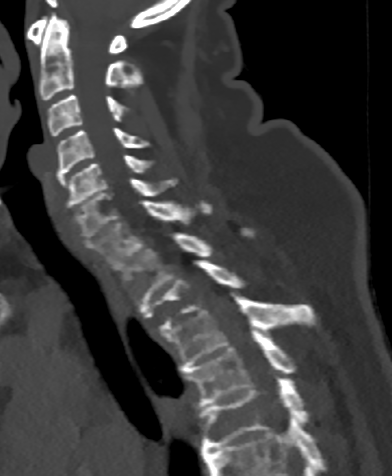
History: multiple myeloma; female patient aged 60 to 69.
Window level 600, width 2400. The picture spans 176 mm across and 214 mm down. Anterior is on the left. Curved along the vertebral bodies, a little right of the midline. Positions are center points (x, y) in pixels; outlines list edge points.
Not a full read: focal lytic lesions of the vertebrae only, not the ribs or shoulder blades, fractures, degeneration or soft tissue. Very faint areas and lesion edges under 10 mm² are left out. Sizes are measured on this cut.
Sagittal CT reformat of the spine, virtual monoenergetic reconstruction at 40 keV; non-contrast, dual-layer spectral CT.
Levels shown: C1 to T6.
Recorded lesions:
0.8 x 0.5 cm focal lytic lesion, at center (50, 64). Focal lytic lesion, 0.8 x 0.6 cm, at center (105, 207). Focal lytic lesion, 1.5 x 1.0 cm, outline (145, 269) (155, 270) (156, 275) (144, 293) (142, 295) (136, 295) (128, 288) (128, 282) (132, 279) (133, 272) (141, 272). Focal lytic lesion, 2.0 x 0.9 cm, outline (178, 289) (188, 290) (194, 301) (180, 309) (173, 316) (167, 316) (162, 320) (155, 320) (154, 309) (164, 301) (178, 300) (180, 298). 1.4 x 0.8 cm focal lytic lesion, outline (182, 328) (187, 328) (192, 333) (192, 341) (198, 342) (197, 345) (200, 348) (198, 353) (191, 357) (187, 357) (186, 355) (187, 347) (191, 344) (187, 341) (182, 343) (180, 340). Focal lytic lesion, 0.6 x 0.4 cm, at center (208, 387). Focal lytic lesion, 0.6 x 0.4 cm, at center (228, 365). 2.9 x 1.2 cm focal lytic lesion, outline (256, 399) (263, 401) (264, 404) (262, 410) (264, 420) (262, 423) (239, 426) (219, 440) (214, 440) (208, 435) (208, 429) (217, 421) (222, 411) (240, 408). Focal lytic lesion, partly visible, at center (230, 470). 0.7 x 0.4 cm focal lytic lesion, at center (275, 452).
In all, ten focal lytic lesions on this image.